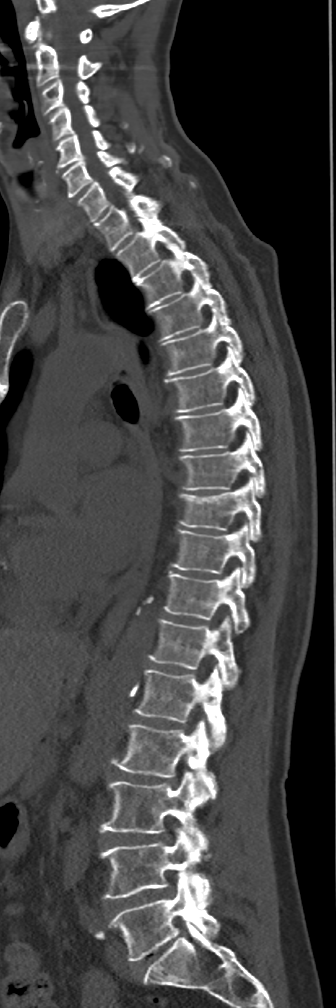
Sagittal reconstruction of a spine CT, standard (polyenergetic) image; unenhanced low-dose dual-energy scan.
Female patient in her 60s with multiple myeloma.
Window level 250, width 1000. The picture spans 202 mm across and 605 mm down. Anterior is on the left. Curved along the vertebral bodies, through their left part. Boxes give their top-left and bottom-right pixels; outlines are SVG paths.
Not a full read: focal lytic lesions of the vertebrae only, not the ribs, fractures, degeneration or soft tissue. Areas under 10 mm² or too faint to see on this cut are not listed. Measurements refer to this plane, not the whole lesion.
Levels shown: C1 to L5.
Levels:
C1: x1=25 y1=18 x2=91 y2=42; C2: x1=36 y1=45 x2=100 y2=84; C3: x1=41 y1=79 x2=89 y2=113; C4: x1=50 y1=106 x2=98 y2=140; C5: x1=57 y1=131 x2=134 y2=167; C6: x1=62 y1=151 x2=120 y2=197; C7: x1=78 y1=156 x2=170 y2=221; T1: x1=95 y1=195 x2=160 y2=249; T2: x1=116 y1=219 x2=183 y2=280; T3: x1=137 y1=245 x2=209 y2=306; T4: x1=154 y1=275 x2=228 y2=338; T5: x1=164 y1=311 x2=242 y2=374; T6: x1=166 y1=347 x2=254 y2=412; T7: x1=177 y1=389 x2=260 y2=450; T8: x1=181 y1=434 x2=265 y2=495; T9: x1=180 y1=479 x2=260 y2=540; T10: x1=173 y1=526 x2=255 y2=586; T11: x1=165 y1=569 x2=249 y2=632; T12: x1=149 y1=619 x2=239 y2=686; L1: x1=136 y1=668 x2=226 y2=746; L2: x1=112 y1=721 x2=216 y2=798; L3: x1=100 y1=772 x2=208 y2=847; L4: x1=101 y1=827 x2=211 y2=908; L5: x1=110 y1=873 x2=219 y2=960
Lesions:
5 by 3 mm focal osteolytic lesion, at x1=41 y1=57 x2=47 y2=63. 6 by 4 mm focal osteolytic lesion, at x1=46 y1=89 x2=55 y2=98. Focal osteolytic lesion, 9 by 7 mm, at x1=105 y1=214 x2=117 y2=226. Focal osteolytic lesion, 12 by 8 mm, at x1=168 y1=316 x2=184 y2=333. 7 by 5 mm focal osteolytic lesion, at x1=219 y1=517 x2=227 y2=526. 8 by 6 mm focal osteolytic lesion, at x1=121 y1=786 x2=133 y2=797. Focal osteolytic lesion, 19 by 10 mm, outline M145 798L146 800L144 805L152 816V824L149 828H141L136 826L137 807Z. Focal osteolytic lesion, 5 by 4 mm, at x1=114 y1=886 x2=120 y2=893. Focal osteolytic lesion, 11 by 7 mm, at x1=136 y1=866 x2=151 y2=879. Focal osteolytic lesion, 11 by 7 mm, at x1=139 y1=915 x2=150 y2=932.
Summary: ten focal osteolytic lesions. The largest measures 19 by 10 mm.